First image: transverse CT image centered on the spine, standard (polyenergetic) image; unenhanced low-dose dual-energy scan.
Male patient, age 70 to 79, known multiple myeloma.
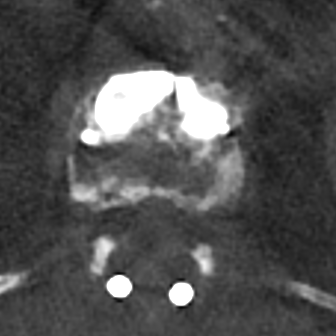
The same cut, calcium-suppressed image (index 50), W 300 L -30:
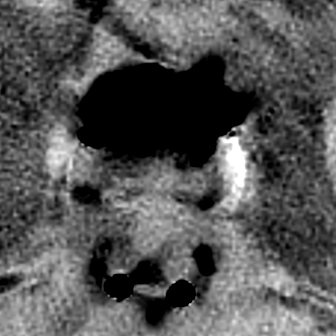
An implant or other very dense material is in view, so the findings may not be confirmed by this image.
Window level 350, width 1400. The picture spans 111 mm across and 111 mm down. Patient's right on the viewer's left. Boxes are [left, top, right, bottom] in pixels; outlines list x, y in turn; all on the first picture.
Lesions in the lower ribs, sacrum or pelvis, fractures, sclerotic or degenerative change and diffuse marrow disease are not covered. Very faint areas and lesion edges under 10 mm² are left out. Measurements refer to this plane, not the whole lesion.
Lumbar spine.
Level: L1.
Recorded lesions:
No focal lytic lesion is marked on this image.